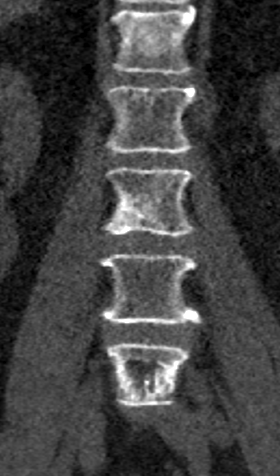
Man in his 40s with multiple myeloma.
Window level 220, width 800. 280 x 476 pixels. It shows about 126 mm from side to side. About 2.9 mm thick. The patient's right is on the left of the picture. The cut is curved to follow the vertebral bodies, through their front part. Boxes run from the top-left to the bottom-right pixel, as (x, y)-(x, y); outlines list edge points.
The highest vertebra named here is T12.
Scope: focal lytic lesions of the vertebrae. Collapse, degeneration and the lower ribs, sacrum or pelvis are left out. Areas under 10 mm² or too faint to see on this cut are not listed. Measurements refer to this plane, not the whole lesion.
Coronal reconstruction of a spine CT, standard (polyenergetic) image; unenhanced low-dose dual-energy scan.
Vertebrae in view: T12 to L5.
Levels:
T12: (120, 0)-(187, 3); L1: (113, 7)-(195, 73); L2: (107, 86)-(195, 152); L3: (105, 168)-(191, 236); L4: (101, 255)-(198, 323); L5: (108, 343)-(187, 405)
Lesions:
| Label | Size on this cut | Position |
|---|---|---|
| osteolytic lesion | 1.4 x 0.9 cm, mean about 20 HU | (125, 360)-(156, 380) |